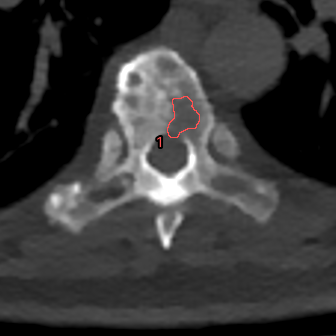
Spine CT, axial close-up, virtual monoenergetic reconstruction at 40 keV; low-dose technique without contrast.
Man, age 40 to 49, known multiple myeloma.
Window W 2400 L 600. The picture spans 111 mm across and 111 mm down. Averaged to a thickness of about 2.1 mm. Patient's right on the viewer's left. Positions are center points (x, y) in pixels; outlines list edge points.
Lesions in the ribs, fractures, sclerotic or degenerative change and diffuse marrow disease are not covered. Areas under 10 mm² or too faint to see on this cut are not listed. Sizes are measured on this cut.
Thoracic spine.
The slice cuts parts of T6 and T7.
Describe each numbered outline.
1. 1.4 x 0.9 cm osteolytic lesion, outline (184, 97) (191, 102) (190, 106) (198, 115) (198, 120) (194, 127) (187, 127) (179, 131) (176, 136) (171, 136) (168, 128) (175, 118) (173, 100).